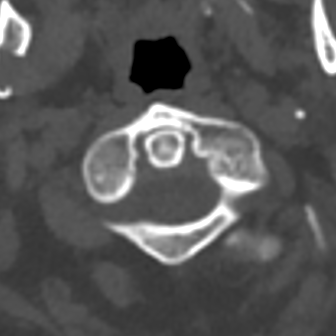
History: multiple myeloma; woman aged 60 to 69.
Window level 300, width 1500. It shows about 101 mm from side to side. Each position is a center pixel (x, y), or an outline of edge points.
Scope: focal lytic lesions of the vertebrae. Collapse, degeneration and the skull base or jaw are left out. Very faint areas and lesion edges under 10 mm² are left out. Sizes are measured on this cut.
Axial CT slice, enlarged on the vertebra, standard (polyenergetic) image; non-contrast, dual-layer spectral CT.
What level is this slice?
Levels in the slice: C1 and C2.
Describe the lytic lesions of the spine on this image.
No focal lytic lesion is marked on this image.